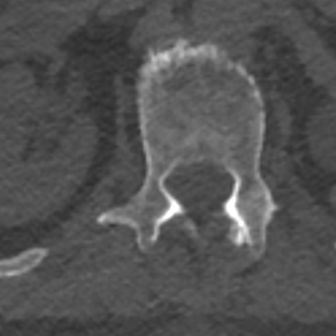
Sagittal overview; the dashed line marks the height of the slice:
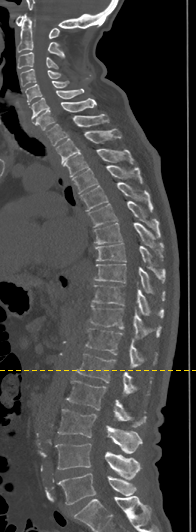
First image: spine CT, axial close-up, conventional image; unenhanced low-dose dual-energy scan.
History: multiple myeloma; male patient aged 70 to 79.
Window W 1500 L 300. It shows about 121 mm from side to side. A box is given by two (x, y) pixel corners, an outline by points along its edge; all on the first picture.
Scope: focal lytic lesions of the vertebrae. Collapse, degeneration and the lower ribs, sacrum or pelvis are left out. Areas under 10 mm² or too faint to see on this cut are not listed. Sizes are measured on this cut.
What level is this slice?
This is L1.
The vertebra's cross-section is at (97, 48)-(278, 258).
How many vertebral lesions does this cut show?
One focal lytic lesion.
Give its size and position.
Focal lytic lesion, 19 by 8 mm, outline (204, 64) (209, 64) (217, 71) (224, 69) (233, 72) (242, 78) (248, 84) (245, 95) (239, 95) (231, 85) (209, 87) (200, 72); about 50 HU inside.